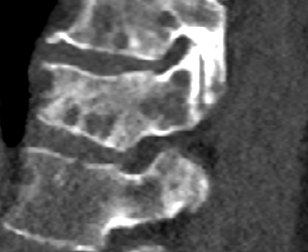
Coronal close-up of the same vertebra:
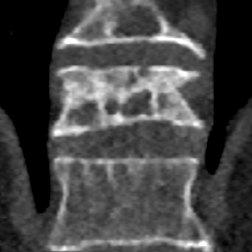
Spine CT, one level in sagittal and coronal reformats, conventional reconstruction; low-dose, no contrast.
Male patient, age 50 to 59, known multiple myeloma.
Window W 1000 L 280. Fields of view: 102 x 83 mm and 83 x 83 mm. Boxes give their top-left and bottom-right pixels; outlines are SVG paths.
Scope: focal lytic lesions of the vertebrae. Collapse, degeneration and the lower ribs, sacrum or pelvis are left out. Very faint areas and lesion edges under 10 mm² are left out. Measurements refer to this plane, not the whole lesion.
Region: thoracic and lumbar spine.
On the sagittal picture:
Lytic lesion, 14 mm, seen as 2 separate areas, of which the first was measured, x1=93 y1=1 x2=121 y2=42 and x1=113 y1=31 x2=127 y2=48.
Lytic lesion, 6 mm, at x1=158 y1=13 x2=175 y2=26.
Lytic lesion, 10 mm, seen as 2 separate areas, of which the first was measured, x1=87 y1=114 x2=115 y2=135 and x1=65 y1=108 x2=77 y2=124.
Lytic lesion, 15 mm, at x1=140 y1=93 x2=183 y2=122.
Lytic lesion, 10 mm, at x1=128 y1=179 x2=157 y2=199.
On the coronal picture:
- Lytic lesion, 14 mm, at x1=116 y1=6 x2=157 y2=35.
- Lytic lesion, 10 mm, at x1=69 y1=102 x2=97 y2=125.
- Lytic lesion, 10 mm, seen as 2 separate areas, of which the first was measured, x1=122 y1=94 x2=148 y2=114 and x1=106 y1=102 x2=118 y2=113.
- Lytic lesion, 10 mm, at x1=155 y1=180 x2=183 y2=199.